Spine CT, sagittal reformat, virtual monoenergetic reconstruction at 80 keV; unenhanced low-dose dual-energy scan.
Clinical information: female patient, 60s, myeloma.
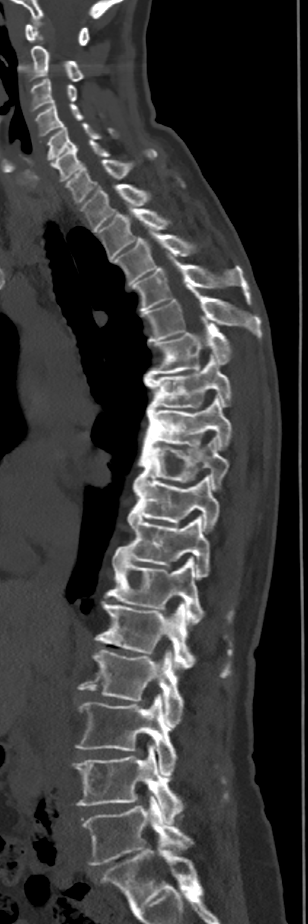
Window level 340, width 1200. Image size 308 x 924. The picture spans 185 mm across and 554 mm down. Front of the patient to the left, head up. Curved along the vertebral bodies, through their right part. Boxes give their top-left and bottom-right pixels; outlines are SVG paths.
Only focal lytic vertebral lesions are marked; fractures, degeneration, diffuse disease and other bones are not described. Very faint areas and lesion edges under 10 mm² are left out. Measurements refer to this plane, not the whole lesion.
Vertebrae in view: C1 to L5.
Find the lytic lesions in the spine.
1.5 x 1.0 cm lytic lesion, at x1=166 y1=452 x2=182 y2=475. Lytic lesion, 1.0 x 0.4 cm, at x1=142 y1=529 x2=156 y2=538. Lytic lesion, 1.2 x 0.8 cm, at x1=128 y1=571 x2=141 y2=589. Lytic lesion, 0.8 x 0.4 cm, at x1=96 y1=720 x2=105 y2=730. Lytic lesion, 1.0 x 0.6 cm, in 2 parts (size of the first), x1=91 y1=764 x2=106 y2=774 and x1=91 y1=779 x2=103 y2=790.
Total: five lytic lesions. The largest measures 1.5 x 1.0 cm.